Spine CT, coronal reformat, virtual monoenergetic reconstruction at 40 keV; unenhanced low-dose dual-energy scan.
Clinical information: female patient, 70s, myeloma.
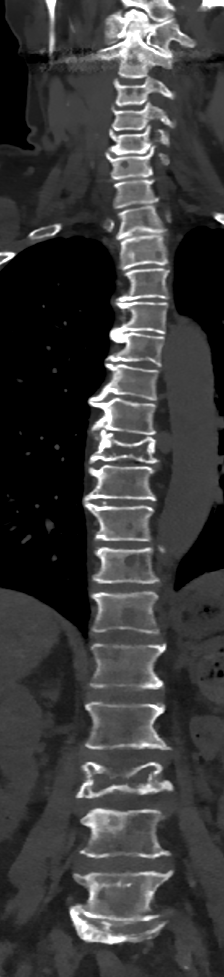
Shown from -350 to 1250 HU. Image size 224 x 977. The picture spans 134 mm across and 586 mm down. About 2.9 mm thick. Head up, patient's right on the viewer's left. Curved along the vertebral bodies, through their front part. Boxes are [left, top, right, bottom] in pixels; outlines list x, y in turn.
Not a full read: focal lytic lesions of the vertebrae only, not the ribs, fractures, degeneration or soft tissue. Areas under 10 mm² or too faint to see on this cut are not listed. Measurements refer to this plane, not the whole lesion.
The image shows C1 to L5.
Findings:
- 0.6 x 0.5 cm focal lytic lesion, at [126, 88, 133, 95].
- 0.5 x 0.4 cm focal lytic lesion, at [120, 161, 128, 167].
- 1.2 x 0.9 cm focal lytic lesion, at [136, 343, 156, 357].
- 2.7 x 1.0 cm focal lytic lesion, outline [144, 443, 146, 445, 145, 451, 149, 456, 146, 459, 142, 453, 141, 448, 138, 449, 140, 453, 138, 456, 131, 452, 124, 454, 116, 454, 114, 452, 109, 453, 105, 450, 113, 445, 136, 447].
- 0.9 x 0.6 cm focal lytic lesion, in 2 parts (size of the first), [124, 555, 136, 566] and [139, 554, 147, 570].
- 1.2 x 0.8 cm focal lytic lesion, at [121, 608, 133, 625].
- 4.0 x 1.2 cm focal lytic lesion, in 2 parts (size of the first), outline [152, 766, 155, 769, 148, 774, 146, 781, 139, 782, 134, 787, 126, 782, 122, 784, 112, 783, 104, 788, 100, 788, 98, 791, 92, 790, 91, 786, 95, 784, 95, 781, 92, 779, 94, 774, 105, 774, 111, 780, 117, 777, 129, 779, 134, 775, 136, 776, 141, 769] and [111, 762, 145, 773].
- 1.7 x 1.0 cm focal lytic lesion, at [127, 814, 149, 833].